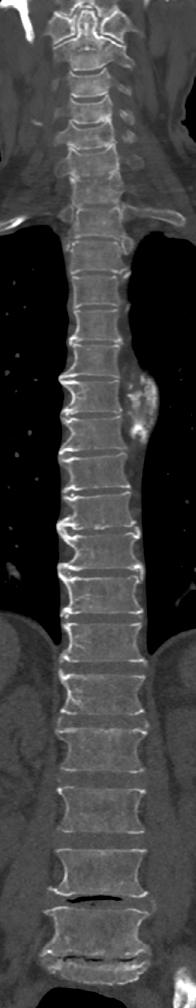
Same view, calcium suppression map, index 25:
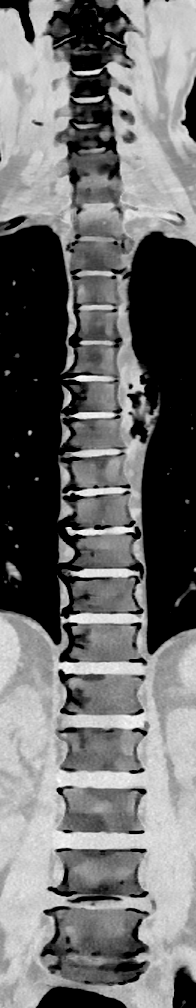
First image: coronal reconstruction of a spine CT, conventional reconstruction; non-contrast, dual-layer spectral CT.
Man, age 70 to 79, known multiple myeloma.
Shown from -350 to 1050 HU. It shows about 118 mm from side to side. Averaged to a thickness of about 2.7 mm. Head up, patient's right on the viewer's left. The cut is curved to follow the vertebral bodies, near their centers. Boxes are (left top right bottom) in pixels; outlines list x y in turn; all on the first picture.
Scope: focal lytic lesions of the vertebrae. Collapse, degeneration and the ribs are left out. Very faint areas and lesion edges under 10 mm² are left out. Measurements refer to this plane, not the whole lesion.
Vertebrae in view: C1 to L5.
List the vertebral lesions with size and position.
| Label | Size on this cut | Position |
|---|---|---|
| focal osteolytic lesion | 0.6 x 0.4 cm | (56 50 63 58) |
| focal osteolytic lesion | 0.7 x 0.6 cm | (99 129 109 140) |
| focal osteolytic lesion | 1.1 x 0.4 cm | (77 284 83 301) |
| focal osteolytic lesion | 0.8 x 0.6 cm | (104 349 113 362) |
| focal osteolytic lesion | 0.6 x 0.3 cm | (101 588 106 596) |